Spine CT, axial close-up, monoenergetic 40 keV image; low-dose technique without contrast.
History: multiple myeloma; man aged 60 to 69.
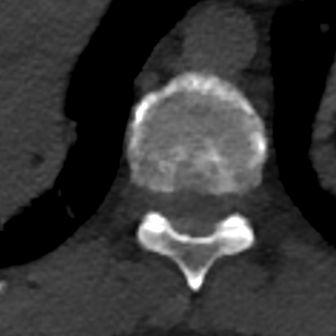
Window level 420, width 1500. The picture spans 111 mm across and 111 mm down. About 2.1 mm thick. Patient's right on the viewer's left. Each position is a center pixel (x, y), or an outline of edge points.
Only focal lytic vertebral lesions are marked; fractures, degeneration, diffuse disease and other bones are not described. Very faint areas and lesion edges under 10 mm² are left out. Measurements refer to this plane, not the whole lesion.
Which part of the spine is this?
Region: thoracic spine.
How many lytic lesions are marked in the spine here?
No lytic lesion was outlined on this cut.